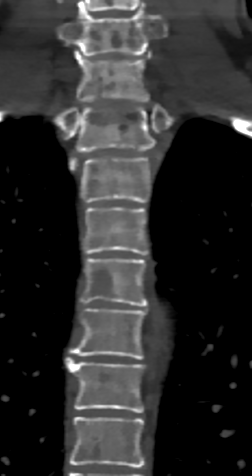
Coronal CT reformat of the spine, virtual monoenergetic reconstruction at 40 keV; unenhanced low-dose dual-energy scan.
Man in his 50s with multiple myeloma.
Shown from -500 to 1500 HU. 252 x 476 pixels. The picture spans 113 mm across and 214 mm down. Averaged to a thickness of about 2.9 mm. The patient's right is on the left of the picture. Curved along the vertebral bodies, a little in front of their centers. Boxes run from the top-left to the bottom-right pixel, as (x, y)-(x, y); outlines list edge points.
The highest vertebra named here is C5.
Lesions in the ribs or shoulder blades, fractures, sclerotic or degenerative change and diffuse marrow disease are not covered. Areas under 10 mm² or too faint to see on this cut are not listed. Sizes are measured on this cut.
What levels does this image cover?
The image shows C5 to T8.
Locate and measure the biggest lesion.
14 by 11 mm osteolytic lesion, at (90, 270)-(114, 297).
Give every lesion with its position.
12 by 4 mm osteolytic lesion, in 3 parts (size of the first), (129, 22)-(138, 46), (111, 31)-(121, 46) and (90, 31)-(99, 39).
8 by 3 mm osteolytic lesion, at (98, 83)-(114, 92).
6 by 4 mm osteolytic lesion, in 2 parts (size of the first), (125, 113)-(137, 121) and (118, 124)-(128, 133).
9 by 5 mm osteolytic lesion, at (86, 181)-(97, 196).
8 by 5 mm osteolytic lesion, at (89, 236)-(104, 248).
9 by 5 mm osteolytic lesion, at (122, 212)-(138, 227).
14 by 11 mm osteolytic lesion, at (90, 270)-(114, 297).
5 by 3 mm osteolytic lesion, at (99, 374)-(109, 381).
12 by 7 mm osteolytic lesion, at (75, 445)-(99, 460).